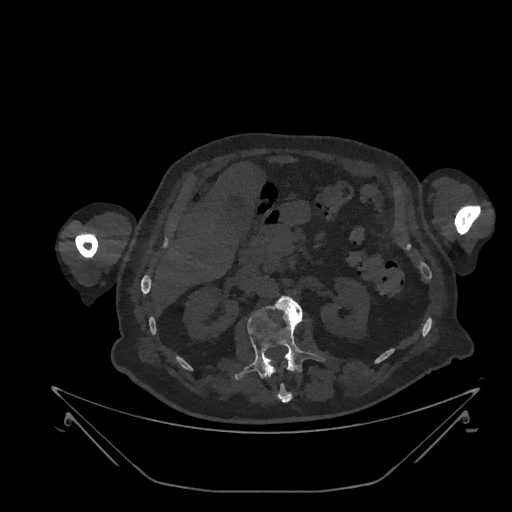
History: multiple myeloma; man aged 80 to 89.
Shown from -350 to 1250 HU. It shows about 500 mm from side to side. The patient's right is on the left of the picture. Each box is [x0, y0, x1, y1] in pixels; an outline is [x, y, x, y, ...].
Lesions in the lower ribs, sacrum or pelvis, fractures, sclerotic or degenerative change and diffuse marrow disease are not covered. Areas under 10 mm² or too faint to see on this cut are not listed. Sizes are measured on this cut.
Axial CT slice of the trunk, virtual monoenergetic reconstruction at 40 keV; unenhanced low-dose dual-energy scan.
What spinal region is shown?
Region: lumbar spine.
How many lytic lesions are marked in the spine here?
Two lytic lesions.
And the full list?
- Lytic lesion, 18 mm, at [250, 334, 261, 349].
- Lytic lesion, 25 mm, at [266, 309, 286, 328].